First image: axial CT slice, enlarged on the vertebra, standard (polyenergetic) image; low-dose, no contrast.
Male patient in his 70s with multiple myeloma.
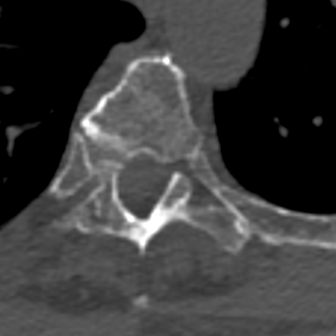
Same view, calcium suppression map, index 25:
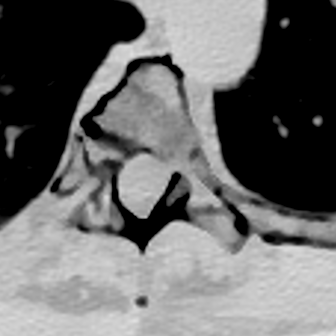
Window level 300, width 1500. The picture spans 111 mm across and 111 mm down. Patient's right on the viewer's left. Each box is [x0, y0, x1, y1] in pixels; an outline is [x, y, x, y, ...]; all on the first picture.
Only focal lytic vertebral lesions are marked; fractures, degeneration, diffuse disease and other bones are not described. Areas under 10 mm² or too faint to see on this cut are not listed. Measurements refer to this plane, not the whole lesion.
The slice lies in the thoracic spine.
Levels in the slice: T4 and T5.
Spine lesions on this image:
Osteolytic lesion, 1.2 x 0.7 cm, at [151, 80, 180, 108].
In all, one osteolytic lesion on this image.